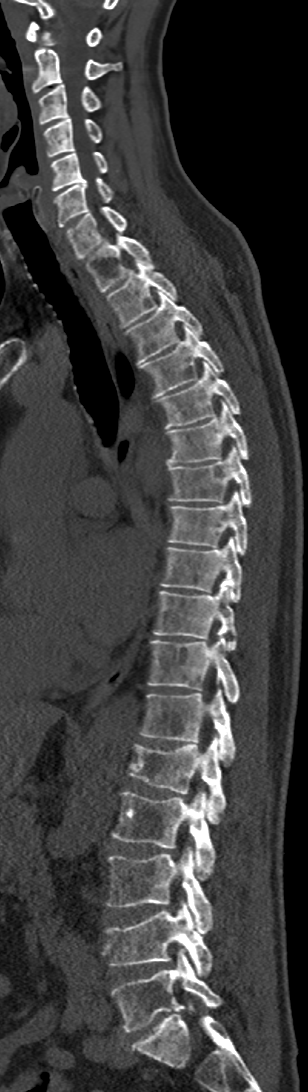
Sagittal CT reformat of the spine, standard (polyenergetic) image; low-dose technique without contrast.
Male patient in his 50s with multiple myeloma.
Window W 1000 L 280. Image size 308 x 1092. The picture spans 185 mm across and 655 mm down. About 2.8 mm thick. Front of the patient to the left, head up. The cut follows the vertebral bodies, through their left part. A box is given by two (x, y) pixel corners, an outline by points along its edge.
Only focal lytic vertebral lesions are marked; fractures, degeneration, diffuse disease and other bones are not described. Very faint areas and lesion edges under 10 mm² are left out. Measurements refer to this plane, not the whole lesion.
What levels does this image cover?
Vertebrae in view: C1 to L5.
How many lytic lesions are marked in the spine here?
22 lytic lesions.
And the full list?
Lytic lesion, 0.5 x 0.4 cm, at (44, 98)-(50, 105).
Lytic lesion, 0.5 x 0.2 cm, at (92, 127)-(97, 134).
Lytic lesion, 0.4 x 0.3 cm, at (70, 192)-(75, 197).
Lytic lesion, 1.6 x 1.2 cm, at (93, 258)-(118, 277); mean about 10 HU.
Lytic lesion, 0.7 x 0.5 cm, at (144, 299)-(152, 307).
Lytic lesion, 0.4 x 0.3 cm, at (161, 368)-(167, 373).
Lytic lesion, 0.6 x 0.4 cm, at (184, 356)-(192, 362).
Lytic lesion, 0.7 x 0.5 cm, at (184, 366)-(192, 377).
Lytic lesion, 0.6 x 0.3 cm, at (201, 490)-(206, 497).
Lytic lesion, 0.7 x 0.3 cm, at (215, 466)-(220, 476).
Lytic lesion, 0.5 x 0.3 cm, at (172, 579)-(178, 583).
Lytic lesion, 0.6 x 0.3 cm, at (193, 575)-(197, 583).
Lytic lesion, 0.5 x 0.3 cm, at (164, 612)-(169, 619).
Lytic lesion, 0.5 x 0.4 cm, at (226, 633)-(233, 639).
Lytic lesion, 1.1 x 0.5 cm, seen as 2 separate areas, of which the first was measured, (178, 647)-(186, 664) and (161, 660)-(172, 671); mean about 60 HU.
Lytic lesion, 1.8 x 1.5 cm, at (156, 710)-(183, 735); mean about 50 HU.
Lytic lesion, 1.8 x 1.3 cm, at (141, 753)-(163, 778); mean about 50 HU.
Lytic lesion, 0.4 x 0.3 cm, at (180, 779)-(186, 784).
Lytic lesion, 2.9 x 1.8 cm, outline (138, 797) (155, 809) (159, 809) (161, 806) (163, 808) (163, 836) (160, 838) (135, 838) (133, 836) (135, 826) (133, 823) (135, 798); mean about 50 HU.
Lytic lesion, 1.1 x 0.8 cm, seen as 3 separate areas, of which the first was measured, (130, 885)-(148, 897), (144, 862)-(155, 876) and (122, 875)-(133, 885); mean about 60 HU.
Lytic lesion, 1.1 x 0.4 cm, at (110, 938)-(120, 954).
Lytic lesion, 2.2 x 1.8 cm, outline (152, 981) (159, 982) (165, 991) (171, 996) (171, 1006) (164, 1007) (163, 1005) (160, 1005) (149, 1014) (146, 1012) (144, 1006) (138, 1002) (138, 991) (141, 990) (147, 983); mean about 50 HU.